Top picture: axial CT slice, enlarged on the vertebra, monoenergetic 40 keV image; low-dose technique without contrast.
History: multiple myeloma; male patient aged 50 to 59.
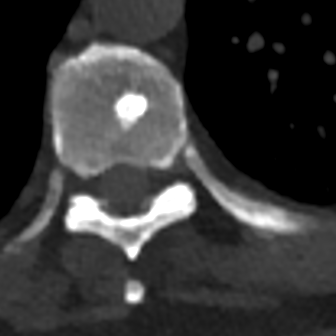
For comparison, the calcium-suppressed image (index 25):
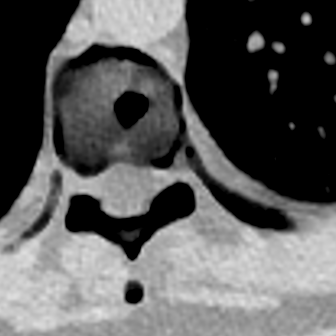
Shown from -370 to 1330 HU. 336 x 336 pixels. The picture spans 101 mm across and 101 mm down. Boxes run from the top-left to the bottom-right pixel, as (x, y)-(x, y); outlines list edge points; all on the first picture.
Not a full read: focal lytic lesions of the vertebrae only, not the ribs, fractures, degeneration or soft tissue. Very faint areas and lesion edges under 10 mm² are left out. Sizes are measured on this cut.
Thoracic spine.
The vertebra's cross-section is at (49, 46)-(195, 259).
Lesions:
No focal lytic lesion is marked on this image.